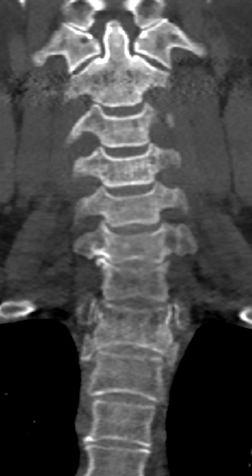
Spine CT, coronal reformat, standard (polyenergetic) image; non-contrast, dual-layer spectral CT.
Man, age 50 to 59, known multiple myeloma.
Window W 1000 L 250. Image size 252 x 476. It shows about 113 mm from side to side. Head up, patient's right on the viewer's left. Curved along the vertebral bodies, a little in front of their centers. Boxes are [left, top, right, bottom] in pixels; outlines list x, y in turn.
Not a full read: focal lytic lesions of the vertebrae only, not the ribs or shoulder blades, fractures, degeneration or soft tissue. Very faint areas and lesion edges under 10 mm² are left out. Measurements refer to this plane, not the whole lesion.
Levels shown: C1 to T4.
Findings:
[{"label": "focal osteolytic lesion", "size": "9 x 4 mm", "location": "[101, 159, 113, 177]"}]